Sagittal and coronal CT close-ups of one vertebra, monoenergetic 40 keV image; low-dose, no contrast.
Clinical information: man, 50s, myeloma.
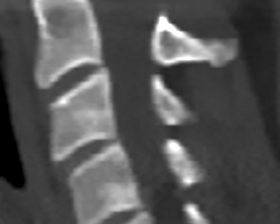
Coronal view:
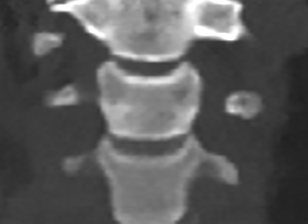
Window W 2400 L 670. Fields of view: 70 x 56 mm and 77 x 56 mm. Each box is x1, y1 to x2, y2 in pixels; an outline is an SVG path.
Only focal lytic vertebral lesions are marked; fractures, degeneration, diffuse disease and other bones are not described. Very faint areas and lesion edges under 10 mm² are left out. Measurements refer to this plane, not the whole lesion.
Cervical spine.
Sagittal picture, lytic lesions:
No lytic lesion was outlined on this cut.
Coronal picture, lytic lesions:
No lytic lesion is recorded on this cut.